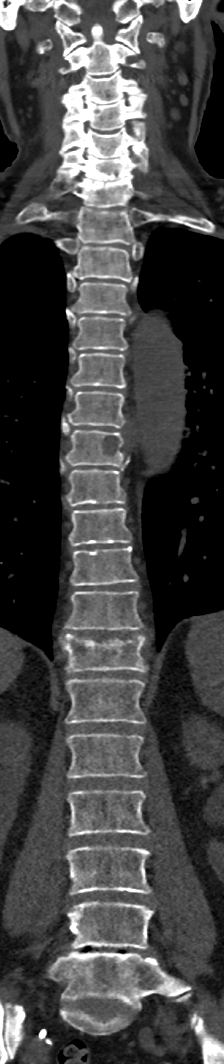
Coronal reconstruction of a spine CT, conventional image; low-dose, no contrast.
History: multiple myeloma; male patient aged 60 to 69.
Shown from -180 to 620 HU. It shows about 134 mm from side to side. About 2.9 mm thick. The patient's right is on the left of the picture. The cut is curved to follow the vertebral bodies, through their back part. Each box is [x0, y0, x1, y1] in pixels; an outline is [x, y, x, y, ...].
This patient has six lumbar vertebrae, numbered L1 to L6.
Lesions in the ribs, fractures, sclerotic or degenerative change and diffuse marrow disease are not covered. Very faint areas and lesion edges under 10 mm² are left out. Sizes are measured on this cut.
The image shows C1 to L6.
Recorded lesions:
| Finding | Size | Location |
|---|---|---|
| lytic lesion | 13 x 11 mm | [101, 435, 119, 454] |
| lytic lesion | 11 x 6 mm | [71, 641, 86, 653] |